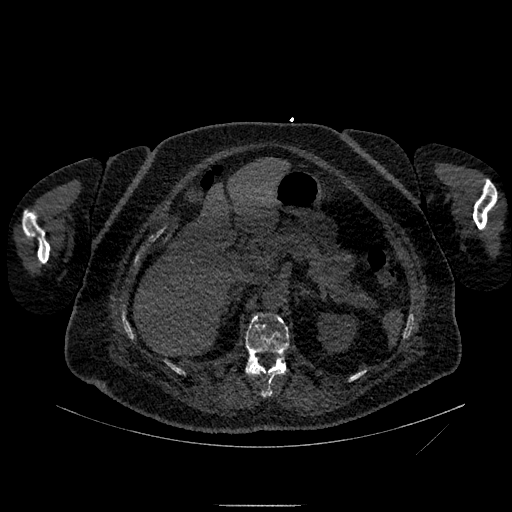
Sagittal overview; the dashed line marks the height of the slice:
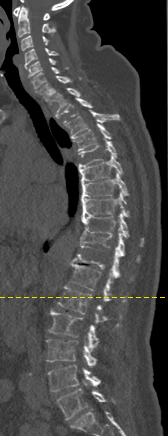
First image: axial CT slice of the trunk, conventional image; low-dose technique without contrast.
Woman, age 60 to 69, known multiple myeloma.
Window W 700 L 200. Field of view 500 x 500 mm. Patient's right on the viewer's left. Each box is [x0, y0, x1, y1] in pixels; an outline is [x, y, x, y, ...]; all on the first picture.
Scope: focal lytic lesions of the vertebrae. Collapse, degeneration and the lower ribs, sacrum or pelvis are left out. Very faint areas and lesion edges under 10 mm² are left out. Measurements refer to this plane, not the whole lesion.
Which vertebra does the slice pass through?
Levels in the slice: T12 and L1.
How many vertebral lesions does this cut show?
One focal osteolytic lesion.
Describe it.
37 x 20 mm focal osteolytic lesion, in 2 parts (size of the first), outline [266, 316, 269, 316, 271, 321, 277, 321, 276, 326, 280, 329, 283, 329, 285, 336, 284, 337, 286, 339, 285, 342, 280, 343, 278, 340, 274, 338, 275, 336, 278, 338, 283, 337, 280, 331, 275, 330, 269, 335, 269, 337, 266, 337, 265, 334, 261, 333, 262, 330, 264, 331, 266, 329, 267, 324, 260, 324, 256, 322, 259, 320, 258, 317] and [248, 324, 259, 345].